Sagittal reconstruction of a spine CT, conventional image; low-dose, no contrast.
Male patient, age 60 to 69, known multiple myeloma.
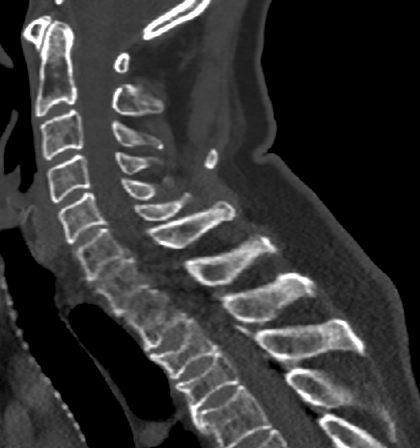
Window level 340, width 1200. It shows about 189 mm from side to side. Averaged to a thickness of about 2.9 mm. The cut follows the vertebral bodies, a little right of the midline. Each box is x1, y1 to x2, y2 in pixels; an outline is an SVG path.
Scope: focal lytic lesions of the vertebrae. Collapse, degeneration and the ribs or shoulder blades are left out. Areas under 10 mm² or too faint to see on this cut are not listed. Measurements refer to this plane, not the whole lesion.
The image shows C1 to T5.
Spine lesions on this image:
[{"label": "focal osteolytic lesion", "size": "19 by 11 mm", "location": "x1=43 y1=59 x2=67 y2=96"},
{"label": "focal osteolytic lesion", "size": "8 by 6 mm", "location": "x1=64 y1=127 x2=78 y2=143"},
{"label": "focal osteolytic lesion", "size": "4 by 3 mm", "location": "x1=105 y1=249 x2=112 y2=256"},
{"label": "focal osteolytic lesion", "size": "8 by 5 mm", "location": "x1=116 y1=277 x2=130 y2=290"},
{"label": "focal osteolytic lesion", "size": "10 by 4 mm", "location": "x1=137 y1=304 x2=153 y2=321"},
{"label": "focal osteolytic lesion", "size": "9 by 5 mm", "location": "x1=194 y1=382 x2=208 y2=399"},
{"label": "focal osteolytic lesion", "size": "11 by 4 mm", "location": "x1=219 y1=358 x2=234 y2=379"}]